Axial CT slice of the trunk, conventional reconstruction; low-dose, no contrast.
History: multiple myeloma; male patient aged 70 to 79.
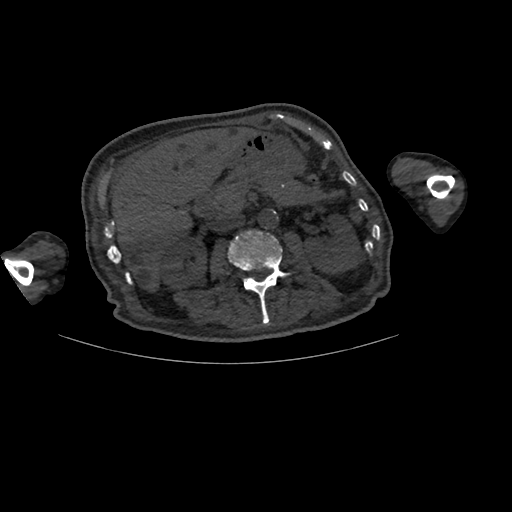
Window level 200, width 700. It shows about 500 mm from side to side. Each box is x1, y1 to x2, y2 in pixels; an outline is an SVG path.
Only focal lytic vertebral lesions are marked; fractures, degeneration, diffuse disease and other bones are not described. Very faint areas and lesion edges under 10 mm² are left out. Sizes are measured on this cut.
Lumbar spine.
The slice passes through L3.
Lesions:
No focal lytic lesion is marked on this image.